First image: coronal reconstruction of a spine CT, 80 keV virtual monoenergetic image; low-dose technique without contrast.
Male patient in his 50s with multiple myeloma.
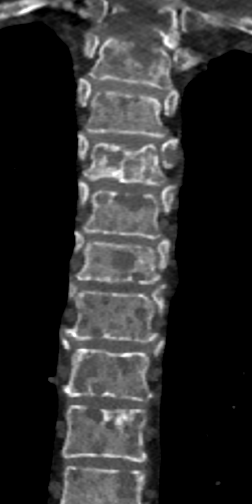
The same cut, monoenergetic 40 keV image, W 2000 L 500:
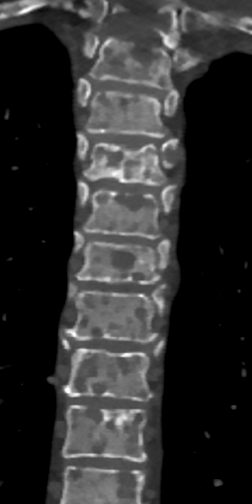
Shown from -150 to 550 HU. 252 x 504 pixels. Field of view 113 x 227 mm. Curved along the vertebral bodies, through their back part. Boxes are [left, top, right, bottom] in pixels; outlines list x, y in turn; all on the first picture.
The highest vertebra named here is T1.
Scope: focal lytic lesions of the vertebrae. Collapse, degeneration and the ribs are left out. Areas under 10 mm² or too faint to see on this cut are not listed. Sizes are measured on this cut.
Levels shown: T1 to T10.
Lesions:
Lytic lesion, partly visible, seen as 4 separate areas, outline [106, 0, 169, 0, 157, 9, 170, 16, 168, 31, 158, 26, 152, 28, 163, 44, 151, 44, 151, 50, 158, 54, 148, 67, 150, 79, 139, 81, 134, 77, 142, 72, 143, 65, 132, 53, 132, 41, 109, 35, 100, 44, 97, 29, 101, 27, 97, 26, 77, 41, 83, 44, 80, 50, 70, 50, 50, 30, 57, 25, 56, 17, 66, 23, 94, 17, 100, 25, 108, 13], [71, 0, 86, 8], [108, 59, 120, 65] and [93, 2, 102, 10]. 8 x 4 mm lytic lesion, at [97, 91, 110, 106]. 13 x 8 mm lytic lesion, seen as 2 separate areas, of which the first was measured, outline [98, 147, 102, 147, 107, 151, 120, 152, 122, 158, 118, 162, 119, 165, 106, 166, 108, 157, 105, 154, 95, 154] and [125, 161, 137, 168]. 17 x 7 mm lytic lesion, at [116, 194, 152, 210]. Lytic lesion, 15 x 11 mm, seen as 2 separate areas, of which the first was measured, outline [106, 250, 125, 251, 131, 253, 135, 257, 131, 268, 127, 271, 128, 273, 124, 278, 119, 278, 117, 276, 126, 272, 112, 266, 110, 254, 105, 251] and [131, 273, 148, 279]. 5 x 5 mm lytic lesion, seen as 2 separate areas, of which the first was measured, [91, 327, 101, 337] and [80, 316, 88, 328]. Lytic lesion, 13 x 6 mm, at [134, 308, 147, 336]. Lytic lesion, 18 x 9 mm, seen as 2 separate areas, of which the first was measured, outline [93, 356, 98, 356, 98, 358, 92, 360, 92, 365, 96, 368, 96, 375, 89, 376, 85, 380, 85, 390, 78, 390, 74, 382, 78, 375, 78, 369, 85, 360] and [93, 383, 106, 393]. 9 x 5 mm lytic lesion, at [115, 357, 129, 374]. Lytic lesion, 11 x 6 mm, seen as 4 separate areas, of which the first was measured, [124, 413, 142, 432], [91, 443, 105, 452], [85, 412, 100, 420] and [106, 421, 114, 428]. 6 x 5 mm lytic lesion, at [69, 470, 81, 480]. 13 x 8 mm lytic lesion, at [117, 470, 135, 497].
Total: twelve lytic lesions.